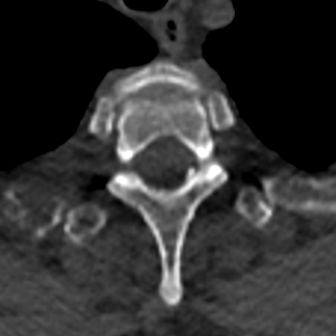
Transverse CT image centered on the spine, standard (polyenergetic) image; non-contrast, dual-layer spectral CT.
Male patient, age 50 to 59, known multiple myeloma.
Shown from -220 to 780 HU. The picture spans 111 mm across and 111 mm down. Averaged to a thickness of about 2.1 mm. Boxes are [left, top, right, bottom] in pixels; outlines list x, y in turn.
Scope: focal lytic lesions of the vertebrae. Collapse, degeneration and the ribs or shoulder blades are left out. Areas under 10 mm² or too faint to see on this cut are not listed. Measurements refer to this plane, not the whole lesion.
Region: thoracic spine.
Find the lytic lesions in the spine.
No lytic lesion was outlined on this cut.